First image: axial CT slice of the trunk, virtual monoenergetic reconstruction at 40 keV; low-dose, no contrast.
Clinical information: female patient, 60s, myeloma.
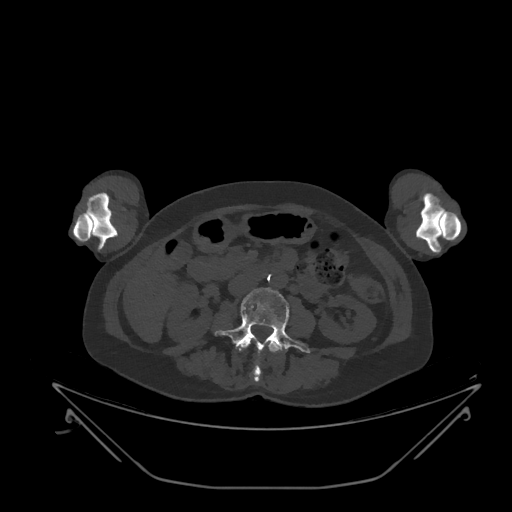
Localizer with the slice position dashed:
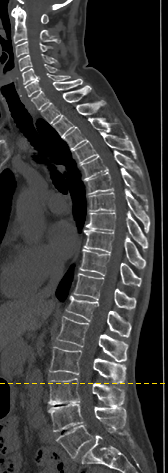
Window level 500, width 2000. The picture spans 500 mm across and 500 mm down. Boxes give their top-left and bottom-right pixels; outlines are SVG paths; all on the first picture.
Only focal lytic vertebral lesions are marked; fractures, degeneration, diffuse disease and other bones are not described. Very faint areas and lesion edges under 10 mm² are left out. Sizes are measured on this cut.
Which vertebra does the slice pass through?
The slice cuts parts of L2 and L3.
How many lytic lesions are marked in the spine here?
Two focal lytic lesions.
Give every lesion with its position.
- Focal lytic lesion, 15 mm, seen as 3 separate areas, of which the first was measured, x1=243 y1=300 x2=250 y2=314, x1=252 y1=303 x2=256 y2=310 and x1=250 y1=317 x2=253 y2=320.
- Focal lytic lesion, 13 mm, at x1=259 y1=313 x2=270 y2=324.